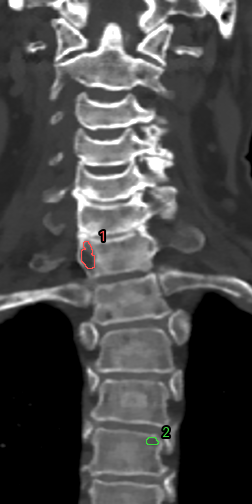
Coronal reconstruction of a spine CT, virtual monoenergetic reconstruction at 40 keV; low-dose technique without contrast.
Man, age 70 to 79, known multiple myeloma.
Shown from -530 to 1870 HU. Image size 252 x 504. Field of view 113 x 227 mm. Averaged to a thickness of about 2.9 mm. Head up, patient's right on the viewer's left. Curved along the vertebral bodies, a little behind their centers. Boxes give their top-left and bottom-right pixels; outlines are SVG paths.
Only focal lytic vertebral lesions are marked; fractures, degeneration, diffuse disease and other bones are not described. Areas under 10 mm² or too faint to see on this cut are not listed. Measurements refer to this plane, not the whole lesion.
Levels shown: C1 to T5.
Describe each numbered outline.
1. 12 x 5 mm lytic lesion, at x1=82 y1=242 x2=93 y2=267.
2. Lytic lesion, 5 x 2 mm, at x1=147 y1=438 x2=157 y2=443.